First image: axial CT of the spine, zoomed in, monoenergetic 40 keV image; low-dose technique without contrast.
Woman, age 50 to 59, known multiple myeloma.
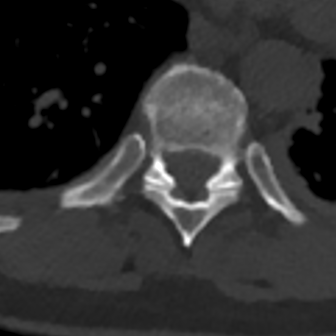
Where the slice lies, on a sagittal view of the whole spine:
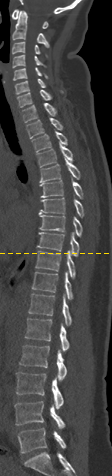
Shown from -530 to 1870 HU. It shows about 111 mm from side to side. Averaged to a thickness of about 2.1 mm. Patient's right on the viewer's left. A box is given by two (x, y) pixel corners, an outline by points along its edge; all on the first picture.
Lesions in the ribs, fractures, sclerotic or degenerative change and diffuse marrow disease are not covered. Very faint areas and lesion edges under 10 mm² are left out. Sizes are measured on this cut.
The slice cuts parts of T9 and T10.
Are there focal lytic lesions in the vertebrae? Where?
No lytic lesion is recorded on this cut.